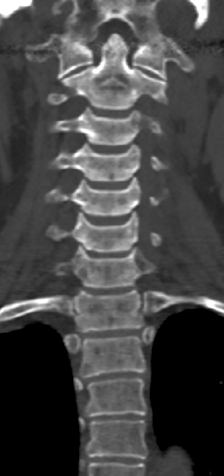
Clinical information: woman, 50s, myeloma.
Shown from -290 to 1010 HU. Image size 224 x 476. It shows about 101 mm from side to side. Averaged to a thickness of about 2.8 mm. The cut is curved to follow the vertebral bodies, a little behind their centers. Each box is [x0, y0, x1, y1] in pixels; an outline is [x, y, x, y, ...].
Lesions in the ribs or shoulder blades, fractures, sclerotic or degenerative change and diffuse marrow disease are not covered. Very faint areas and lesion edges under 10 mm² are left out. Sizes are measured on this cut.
Coronal CT reformat of the spine, conventional image; low-dose, no contrast.
The image shows C1 to T5.
Levels:
C1: [26, 33, 194, 78]
C2: [48, 33, 166, 109]
C3: [50, 108, 160, 145]
C4: [50, 144, 162, 181]
C5: [46, 179, 166, 215]
C6: [46, 213, 160, 252]
C7: [52, 247, 154, 287]
T1: [74, 290, 143, 331]
T2: [79, 336, 145, 377]
T3: [85, 379, 147, 416]
T4: [85, 421, 147, 458]
T5: [87, 463, 145, 475]
Spine lesions on this image:
0.4 x 0.3 cm osteolytic lesion, at [79, 269, 86, 277].
In all, one osteolytic lesion on this image.